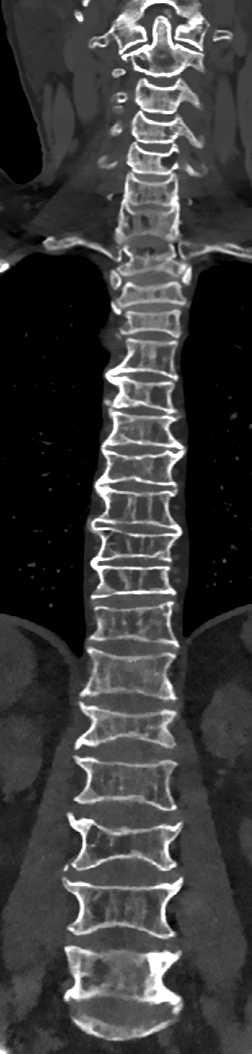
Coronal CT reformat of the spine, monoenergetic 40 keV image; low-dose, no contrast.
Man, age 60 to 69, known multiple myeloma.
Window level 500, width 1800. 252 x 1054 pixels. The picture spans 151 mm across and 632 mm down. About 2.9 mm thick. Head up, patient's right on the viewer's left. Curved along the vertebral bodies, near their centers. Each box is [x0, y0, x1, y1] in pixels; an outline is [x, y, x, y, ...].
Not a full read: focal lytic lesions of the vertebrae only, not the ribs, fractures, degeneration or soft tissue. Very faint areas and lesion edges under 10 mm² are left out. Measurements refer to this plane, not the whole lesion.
Vertebrae in view: C1 to L5.
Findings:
11 mm osteolytic lesion, at [135, 57, 148, 68].
13 mm osteolytic lesion, at [153, 50, 174, 68].
7 mm osteolytic lesion, at [141, 87, 150, 95].
7 mm osteolytic lesion, at [168, 89, 179, 99].
7 mm osteolytic lesion, at [164, 127, 171, 138].
12 mm osteolytic lesion, at [161, 151, 178, 169].
6 mm osteolytic lesion, at [167, 182, 174, 191].
16 mm osteolytic lesion, in 2 parts (size of the first), [123, 208, 133, 234] and [141, 216, 150, 228].
12 mm osteolytic lesion, at [136, 247, 154, 254].
4 mm osteolytic lesion, at [154, 291, 160, 297].
9 mm osteolytic lesion, at [166, 286, 178, 298].
8 mm osteolytic lesion, at [169, 315, 175, 328].
14 mm osteolytic lesion, at [127, 346, 140, 366].
17 mm osteolytic lesion, at [156, 346, 170, 372].
8 mm osteolytic lesion, at [128, 385, 134, 397].
14 mm osteolytic lesion, at [149, 387, 166, 407].
14 mm osteolytic lesion, at [150, 422, 168, 441].
19 mm osteolytic lesion, in 2 parts (size of the first), [109, 456, 137, 478] and [153, 458, 163, 481].
17 mm osteolytic lesion, in 3 parts (size of the first), [109, 493, 132, 518], [135, 497, 147, 520] and [152, 496, 164, 523].
20 mm osteolytic lesion, in 3 parts (size of the first), [104, 530, 128, 556], [143, 537, 163, 553] and [130, 537, 140, 553].
22 mm osteolytic lesion, in 2 parts (size of the first), [128, 569, 163, 589] and [105, 570, 124, 590].
14 mm osteolytic lesion, in 4 parts (size of the first), [125, 612, 138, 633], [115, 615, 122, 630], [141, 611, 151, 623] and [149, 625, 156, 636].
14 mm osteolytic lesion, at [98, 656, 110, 677].
8 mm osteolytic lesion, at [157, 657, 166, 667].
6 mm osteolytic lesion, at [96, 727, 103, 736].
16 mm osteolytic lesion, in 2 parts (size of the first), [139, 715, 161, 732] and [149, 730, 156, 738].
10 mm osteolytic lesion, in 2 parts (size of the first), [91, 780, 102, 794] and [104, 774, 110, 785].
25 mm osteolytic lesion, in 2 parts (size of the first), [156, 767, 170, 806] and [146, 787, 153, 799].
29 mm osteolytic lesion, in 2 parts (size of the first), outline [92, 826, 95, 826, 98, 830, 96, 842, 104, 834, 109, 840, 109, 845, 112, 846, 115, 839, 118, 837, 130, 835, 132, 837, 132, 848, 128, 853, 115, 853, 104, 858, 98, 858, 93, 855, 91, 851, 91, 848, 96, 845, 94, 843, 89, 844, 86, 842, 89, 829] and [137, 832, 162, 862].
23 mm osteolytic lesion, in 4 parts (size of the first), [143, 891, 160, 928], outline [106, 891, 109, 894, 109, 901, 107, 905, 103, 908, 104, 920, 94, 923, 92, 919, 95, 916, 91, 912, 91, 907, 88, 904, 91, 901, 94, 903], [112, 891, 132, 920] and [88, 890, 96, 897].
21 mm osteolytic lesion, outline [96, 960, 103, 961, 108, 967, 108, 972, 104, 976, 102, 982, 99, 984, 91, 984, 87, 989, 83, 989, 83, 983, 81, 979, 83, 977, 90, 977, 94, 980, 95, 979, 93, 966].